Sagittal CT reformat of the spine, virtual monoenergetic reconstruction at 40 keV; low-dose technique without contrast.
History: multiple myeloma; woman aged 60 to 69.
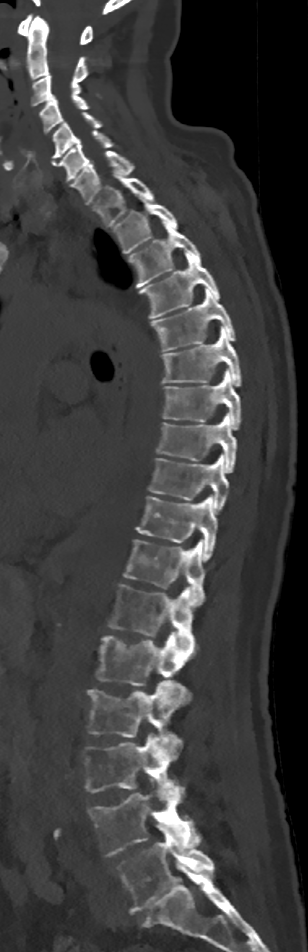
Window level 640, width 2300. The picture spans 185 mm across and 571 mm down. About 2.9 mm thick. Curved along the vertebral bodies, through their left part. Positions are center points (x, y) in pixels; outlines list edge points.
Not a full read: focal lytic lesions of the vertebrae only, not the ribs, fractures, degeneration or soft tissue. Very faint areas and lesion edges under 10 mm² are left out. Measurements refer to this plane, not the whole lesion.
The image shows C1 to L5.
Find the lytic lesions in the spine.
7 mm lytic lesion, at center (114, 212). Lytic lesion, 10 mm, at center (147, 260). 6 mm lytic lesion, in 2 parts (size of the first), center (175, 361) and center (174, 375). Lytic lesion, 5 mm, at center (182, 475). Lytic lesion, 8 mm, at center (124, 621). 10 mm lytic lesion, at center (129, 596). Lytic lesion, 10 mm, at center (100, 722). 29 mm lytic lesion, outline (88, 750) (105, 751) (108, 757) (114, 760) (119, 755) (122, 758) (126, 758) (129, 765) (129, 771) (123, 774) (124, 777) (117, 776) (115, 778) (116, 781) (114, 782) (104, 782) (98, 787) (93, 787) (93, 781) (105, 782) (112, 778) (115, 773) (112, 765) (108, 766) (107, 774) (97, 770) (91, 770) (89, 766) (91, 757) (85, 753). 17 mm lytic lesion, at center (128, 813). Lytic lesion, 6 mm, at center (149, 871).
In all, ten lytic lesions on this image. Largest: 29 mm.